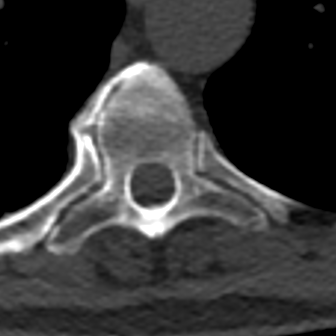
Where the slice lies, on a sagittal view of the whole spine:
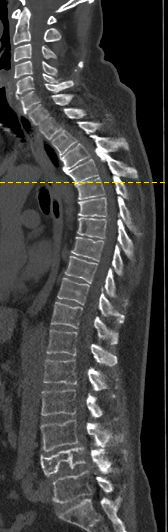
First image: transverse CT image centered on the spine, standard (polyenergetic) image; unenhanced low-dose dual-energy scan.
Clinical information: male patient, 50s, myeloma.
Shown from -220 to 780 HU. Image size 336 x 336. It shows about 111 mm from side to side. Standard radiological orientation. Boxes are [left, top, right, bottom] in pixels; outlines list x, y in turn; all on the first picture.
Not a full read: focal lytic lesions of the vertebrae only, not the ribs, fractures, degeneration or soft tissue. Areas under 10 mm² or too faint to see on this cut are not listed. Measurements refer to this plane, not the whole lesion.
The slice cuts parts of T4 and T5.
The vertebra's cross-section is at [46, 98, 266, 251].
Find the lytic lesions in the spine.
No lytic lesion is recorded on this cut.